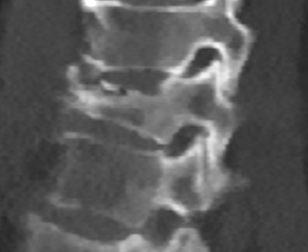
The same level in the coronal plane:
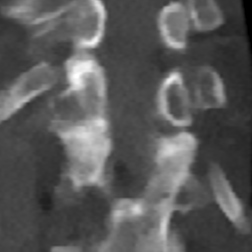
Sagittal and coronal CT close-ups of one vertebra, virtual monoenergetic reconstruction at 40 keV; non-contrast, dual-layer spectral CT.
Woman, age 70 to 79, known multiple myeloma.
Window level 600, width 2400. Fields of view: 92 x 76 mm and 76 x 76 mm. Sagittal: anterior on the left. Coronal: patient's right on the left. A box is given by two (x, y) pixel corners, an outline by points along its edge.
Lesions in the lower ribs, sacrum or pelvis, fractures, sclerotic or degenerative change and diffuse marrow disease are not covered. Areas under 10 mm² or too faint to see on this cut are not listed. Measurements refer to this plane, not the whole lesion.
The pictures show the thoracic and lumbar spine.
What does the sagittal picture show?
[{"label": "osteolytic lesion", "size": "6 x 5 mm", "location": "(188, 93)-(206, 113)"}]
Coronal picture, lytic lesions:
[{"label": "osteolytic lesion", "size": "7 x 3 mm", "location": "(170, 93)-(181, 114)"}]
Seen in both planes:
The lesion at (188, 93)-(206, 113) (sagittal) is the one at (170, 93)-(181, 114) (coronal): 6 mm front to back, 3 mm side to side, 6 mm tall.